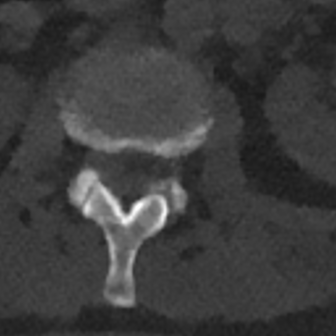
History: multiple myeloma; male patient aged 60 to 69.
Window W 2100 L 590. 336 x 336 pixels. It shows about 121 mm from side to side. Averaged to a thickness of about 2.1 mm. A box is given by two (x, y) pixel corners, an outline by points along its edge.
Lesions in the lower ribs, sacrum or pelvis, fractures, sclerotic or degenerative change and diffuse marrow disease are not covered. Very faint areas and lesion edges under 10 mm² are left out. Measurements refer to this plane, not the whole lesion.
Axial CT slice, enlarged on the vertebra, virtual monoenergetic reconstruction at 40 keV; low-dose, no contrast.
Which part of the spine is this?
Lumbar spine.
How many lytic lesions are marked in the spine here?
No lytic lesion is recorded on this cut.